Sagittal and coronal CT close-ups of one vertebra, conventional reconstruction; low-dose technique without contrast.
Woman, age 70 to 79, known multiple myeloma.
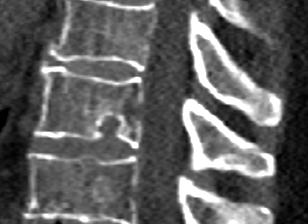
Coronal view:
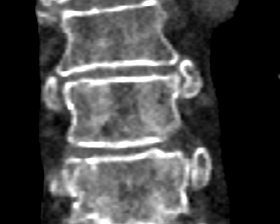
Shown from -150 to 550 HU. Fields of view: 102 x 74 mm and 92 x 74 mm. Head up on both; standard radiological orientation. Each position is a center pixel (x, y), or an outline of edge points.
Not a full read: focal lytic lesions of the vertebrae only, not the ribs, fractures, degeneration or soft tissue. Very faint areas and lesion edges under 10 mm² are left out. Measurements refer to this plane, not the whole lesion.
Region: thoracic spine.
Centered on T10. Also in view: T8, T9 and T11.
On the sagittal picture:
Focal osteolytic lesion, 8 mm, at center (76, 42). 6 mm focal osteolytic lesion, at center (56, 85). Focal osteolytic lesion, 13 mm, outline (127, 100) (134, 108) (139, 105) (143, 106) (143, 118) (134, 123) (134, 139) (130, 137) (132, 127) (127, 123) (124, 113) (124, 104).
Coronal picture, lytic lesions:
Focal osteolytic lesion, 8 mm, at center (83, 28). 15 mm focal osteolytic lesion, in 2 parts (size of the first), outline (131, 104) (134, 105) (135, 111) (126, 116) (126, 124) (123, 127) (126, 136) (122, 137) (120, 119) (113, 133) (107, 136) (102, 135) (103, 125) (117, 117) (116, 111) (121, 108) (128, 109) and center (123, 92).